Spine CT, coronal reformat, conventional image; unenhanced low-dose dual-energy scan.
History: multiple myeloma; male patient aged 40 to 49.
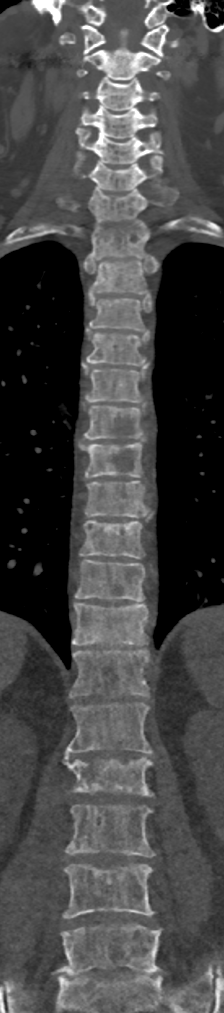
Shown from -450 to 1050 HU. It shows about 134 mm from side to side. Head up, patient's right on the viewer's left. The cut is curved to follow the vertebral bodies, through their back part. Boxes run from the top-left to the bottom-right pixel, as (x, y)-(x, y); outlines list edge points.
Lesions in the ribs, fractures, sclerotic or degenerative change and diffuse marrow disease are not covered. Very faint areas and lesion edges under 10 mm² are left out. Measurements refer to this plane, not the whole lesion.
Vertebrae in view: C1 to L5.
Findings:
[{"label": "osteolytic lesion", "size": "5 x 4 mm", "location": "(131, 235)-(137, 241)"},
{"label": "osteolytic lesion", "size": "10 x 5 mm", "location": "(125, 378)-(133, 392)"},
{"label": "osteolytic lesion", "size": "14 x 9 mm", "location": "(111, 421)-(134, 436)"},
{"label": "osteolytic lesion", "size": "15 x 13 mm", "location": "(111, 450)-(133, 471)"},
{"label": "osteolytic lesion", "size": "8 x 5 mm", "location": "(117, 488)-(127, 498)"},
{"label": "osteolytic lesion", "size": "7 x 5 mm", "location": "(87, 566)-(95, 576)"},
{"label": "osteolytic lesion", "size": "7 x 6 mm", "location": "(112, 586)-(123, 595)"},
{"label": "osteolytic lesion", "size": "9 x 5 mm", "location": "(124, 569)-(133, 583)"},
{"label": "osteolytic lesion", "size": "12 x 6 mm", "location": "(80, 609)-(90, 626)"},
{"label": "osteolytic lesion", "size": "5 x 2 mm", "location": "(74, 741)-(77, 749)"},
{"label": "osteolytic lesion", "size": "8 x 5 mm", "location": "(82, 732)-(90, 743)"},
{"label": "osteolytic lesion", "size": "10 x 9 mm", "location": "(82, 765)-(97, 781)"},
{"label": "osteolytic lesion", "size": "12 x 5 mm", "location": "seen as 2 separate areas, of which the first was measured, (78, 818)-(85, 836) and (87, 834)-(91, 843)"},
{"label": "osteolytic lesion", "size": "12 x 6 mm", "location": "(130, 810)-(140, 828)"},
{"label": "osteolytic lesion", "size": "7 x 3 mm", "location": "(75, 896)-(81, 905)"},
{"label": "osteolytic lesion", "size": "6 x 5 mm", "location": "(94, 897)-(103, 905)"},
{"label": "osteolytic lesion", "size": "17 x 8 mm", "location": "(129, 876)-(142, 902)"},
{"label": "osteolytic lesion", "size": "10 x 6 mm", "location": "(85, 937)-(95, 951)"},
{"label": "osteolytic lesion", "size": "16 x 9 mm", "location": "(108, 937)-(123, 962)"},
{"label": "osteolytic lesion", "size": "6 x 3 mm", "location": "(134, 930)-(139, 938)"}]